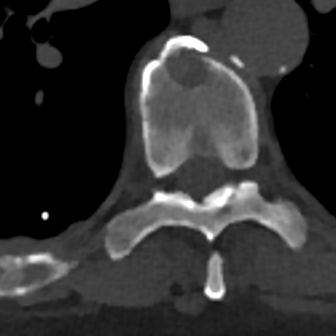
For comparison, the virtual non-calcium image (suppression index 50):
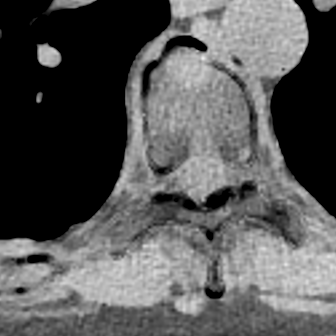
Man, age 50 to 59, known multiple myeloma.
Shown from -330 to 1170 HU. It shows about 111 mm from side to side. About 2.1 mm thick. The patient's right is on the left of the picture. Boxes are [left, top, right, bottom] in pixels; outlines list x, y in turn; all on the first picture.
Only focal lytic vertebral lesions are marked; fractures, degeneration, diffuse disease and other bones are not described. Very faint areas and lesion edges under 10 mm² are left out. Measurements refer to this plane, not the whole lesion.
Top picture: axial CT of the spine, zoomed in, virtual monoenergetic reconstruction at 40 keV; low-dose, no contrast.
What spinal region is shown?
Region: thoracic spine.
Vertebra: [105, 36, 305, 257].
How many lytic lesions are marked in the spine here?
One lytic lesion.
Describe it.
- Lytic lesion, 15 x 12 mm, at [167, 49, 209, 86].